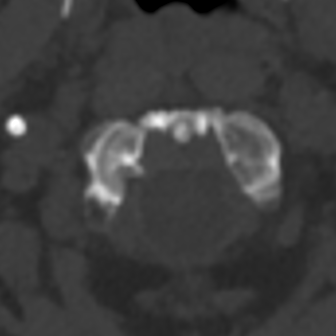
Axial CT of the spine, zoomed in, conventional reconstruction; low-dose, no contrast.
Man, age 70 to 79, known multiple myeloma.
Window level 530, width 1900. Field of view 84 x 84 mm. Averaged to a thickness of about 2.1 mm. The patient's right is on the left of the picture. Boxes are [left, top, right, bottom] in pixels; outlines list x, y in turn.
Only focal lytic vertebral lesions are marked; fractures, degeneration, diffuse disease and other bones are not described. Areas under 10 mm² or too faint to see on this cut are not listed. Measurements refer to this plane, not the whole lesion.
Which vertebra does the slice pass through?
Level: C1.
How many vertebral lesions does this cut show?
No lytic lesion was outlined on this cut.